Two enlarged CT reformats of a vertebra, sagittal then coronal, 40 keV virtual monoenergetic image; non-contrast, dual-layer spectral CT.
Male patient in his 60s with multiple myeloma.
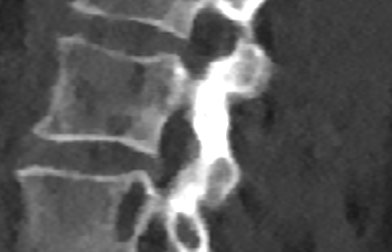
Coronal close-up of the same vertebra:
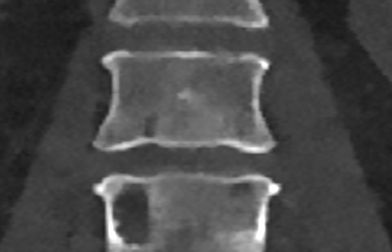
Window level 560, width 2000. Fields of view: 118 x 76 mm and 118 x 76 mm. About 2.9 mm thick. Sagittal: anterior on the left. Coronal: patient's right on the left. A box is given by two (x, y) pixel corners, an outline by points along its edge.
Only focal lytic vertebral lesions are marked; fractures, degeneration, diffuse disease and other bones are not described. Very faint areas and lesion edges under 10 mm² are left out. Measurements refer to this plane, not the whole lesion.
The pictures show the lumbar spine.
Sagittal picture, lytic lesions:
0.8 x 0.5 cm focal lytic lesion, at (106, 116)-(130, 133). 1.9 x 0.7 cm focal lytic lesion, in 2 parts (size of the first), (115, 182)-(143, 241) and (177, 223)-(199, 247).
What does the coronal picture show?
0.6 x 0.3 cm focal lytic lesion, at (145, 117)-(154, 136). Focal lytic lesion, 1.8 x 1.0 cm, at (116, 186)-(150, 244). Focal lytic lesion, 0.7 x 0.4 cm, at (230, 183)-(251, 196).
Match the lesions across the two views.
The lesion at (106, 116)-(130, 133) (sagittal) is the one at (145, 117)-(154, 136) (coronal): 7 mm front to back, 3 mm side to side, 6 mm tall.